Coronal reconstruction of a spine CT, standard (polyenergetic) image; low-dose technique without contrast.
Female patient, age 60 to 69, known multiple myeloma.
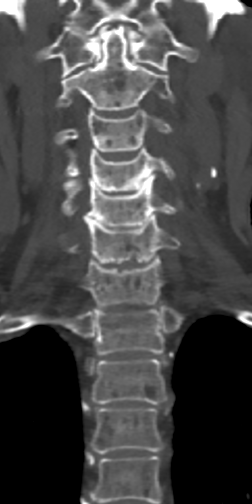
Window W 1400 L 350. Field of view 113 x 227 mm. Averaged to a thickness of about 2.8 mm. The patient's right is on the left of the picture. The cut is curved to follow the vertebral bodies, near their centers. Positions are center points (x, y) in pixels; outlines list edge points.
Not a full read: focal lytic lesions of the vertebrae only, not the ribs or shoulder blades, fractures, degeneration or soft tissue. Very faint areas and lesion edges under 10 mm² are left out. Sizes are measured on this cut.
The image shows C1 to T4.
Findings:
0.6 x 0.5 cm lytic lesion, at center (119, 84). Lytic lesion, 0.6 x 0.5 cm, at center (99, 127). 0.7 x 0.5 cm lytic lesion, at center (150, 391). 0.8 x 0.5 cm lytic lesion, at center (107, 423).
Total: four lytic lesions. Largest: 0.8 x 0.5 cm.